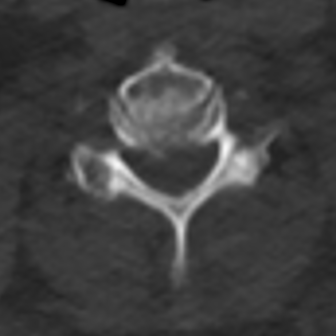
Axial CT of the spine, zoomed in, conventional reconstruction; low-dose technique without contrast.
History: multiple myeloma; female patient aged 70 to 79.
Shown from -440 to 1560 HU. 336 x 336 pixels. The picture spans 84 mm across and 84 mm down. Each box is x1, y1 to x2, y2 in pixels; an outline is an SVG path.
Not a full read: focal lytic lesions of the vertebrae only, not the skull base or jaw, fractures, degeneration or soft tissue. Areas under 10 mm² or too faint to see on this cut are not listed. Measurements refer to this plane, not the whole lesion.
The slice lies in the cervical spine.
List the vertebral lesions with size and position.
| Label | Size on this cut | Position |
|---|---|---|
| focal lytic lesion | 10 by 6 mm | outline M151 76H185L186 81L164 88L159 97L154 98L149 93Z |